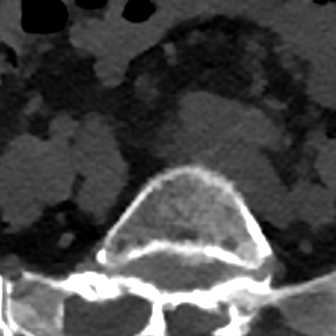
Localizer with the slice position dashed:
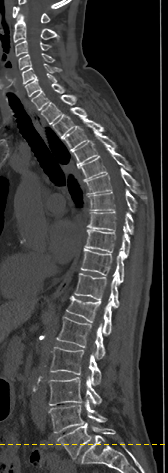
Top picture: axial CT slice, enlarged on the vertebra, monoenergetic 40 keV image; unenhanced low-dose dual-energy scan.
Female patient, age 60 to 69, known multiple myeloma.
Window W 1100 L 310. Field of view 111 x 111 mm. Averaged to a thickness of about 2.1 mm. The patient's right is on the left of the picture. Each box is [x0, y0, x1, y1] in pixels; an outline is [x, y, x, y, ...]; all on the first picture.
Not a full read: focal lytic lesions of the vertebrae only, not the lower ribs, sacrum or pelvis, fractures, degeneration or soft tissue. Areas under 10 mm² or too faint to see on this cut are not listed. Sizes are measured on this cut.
Level: L5.
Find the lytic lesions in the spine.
7 x 3 mm lytic lesion, at [176, 229, 196, 238]. Lytic lesion, 5 x 4 mm, at [223, 237, 237, 250].
In all, two lytic lesions on this image. Largest: 7 x 3 mm.